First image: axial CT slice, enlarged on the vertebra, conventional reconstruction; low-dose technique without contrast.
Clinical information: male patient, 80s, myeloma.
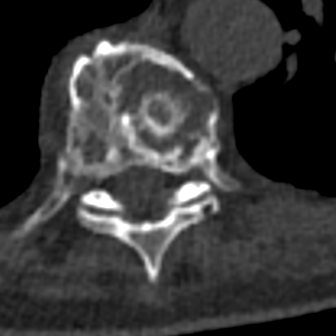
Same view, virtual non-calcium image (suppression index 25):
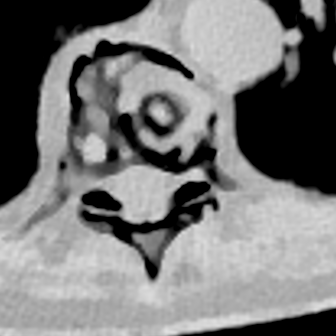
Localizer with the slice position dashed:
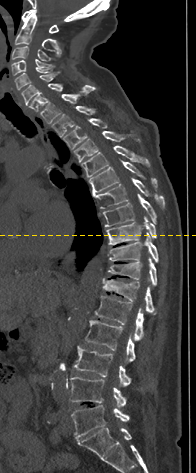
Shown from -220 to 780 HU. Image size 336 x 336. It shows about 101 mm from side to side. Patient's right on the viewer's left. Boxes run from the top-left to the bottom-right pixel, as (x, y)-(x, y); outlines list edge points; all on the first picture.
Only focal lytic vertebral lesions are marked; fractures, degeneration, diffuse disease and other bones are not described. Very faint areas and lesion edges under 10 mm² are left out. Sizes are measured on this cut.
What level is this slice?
Levels in the slice: T9 and T10.
Vertebra: (67, 42)-(216, 278).
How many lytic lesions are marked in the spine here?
Three osteolytic lesions.
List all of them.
6 by 5 mm osteolytic lesion, at (77, 81)-(92, 99).
9 by 7 mm osteolytic lesion, outline (91, 134) (105, 144) (105, 156) (100, 161) (83, 159) (83, 145).
32 by 23 mm osteolytic lesion, in 2 parts (size of the first), outline (141, 61) (175, 71) (205, 94) (202, 128) (187, 134) (195, 143) (189, 154) (177, 143) (159, 151) (147, 145) (139, 134) (140, 130) (146, 130) (163, 139) (177, 131) (184, 121) (184, 111) (181, 102) (169, 93) (148, 91) (141, 95) (136, 112) (119, 111) (122, 77) and outline (123, 55) (130, 55) (131, 59) (120, 67) (111, 79) (107, 79) (107, 61).